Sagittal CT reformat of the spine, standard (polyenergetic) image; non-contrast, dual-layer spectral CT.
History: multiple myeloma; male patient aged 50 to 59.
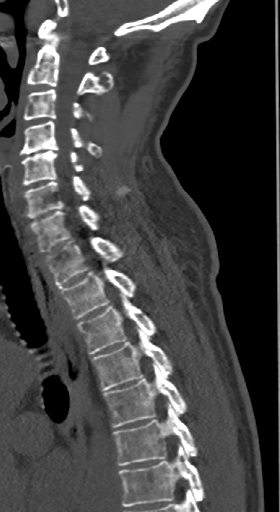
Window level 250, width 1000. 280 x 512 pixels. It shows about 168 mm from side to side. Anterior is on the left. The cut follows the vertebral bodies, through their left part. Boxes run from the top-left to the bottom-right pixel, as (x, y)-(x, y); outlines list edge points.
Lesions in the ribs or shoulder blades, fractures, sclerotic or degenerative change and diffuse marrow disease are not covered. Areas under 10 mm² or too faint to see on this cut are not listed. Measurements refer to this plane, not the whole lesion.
The image shows C1 to T8.
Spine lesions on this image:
- 6 x 3 mm osteolytic lesion, at (28, 106)-(32, 114).
- 10 x 7 mm osteolytic lesion, at (43, 192)-(58, 203); attenuation near 40 HU.
- 7 x 3 mm osteolytic lesion, at (62, 216)-(66, 226).
- 4 x 3 mm osteolytic lesion, at (55, 254)-(61, 260).
- 4 x 3 mm osteolytic lesion, at (88, 278)-(94, 282).
- 11 x 6 mm osteolytic lesion, at (82, 322)-(98, 332); attenuation near 80 HU.
- 6 x 5 mm osteolytic lesion, at (123, 347)-(131, 356).
- 10 x 5 mm osteolytic lesion, at (114, 405)-(124, 419).
- 7 x 3 mm osteolytic lesion, at (147, 471)-(152, 482).